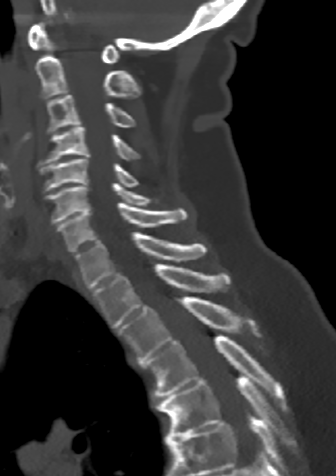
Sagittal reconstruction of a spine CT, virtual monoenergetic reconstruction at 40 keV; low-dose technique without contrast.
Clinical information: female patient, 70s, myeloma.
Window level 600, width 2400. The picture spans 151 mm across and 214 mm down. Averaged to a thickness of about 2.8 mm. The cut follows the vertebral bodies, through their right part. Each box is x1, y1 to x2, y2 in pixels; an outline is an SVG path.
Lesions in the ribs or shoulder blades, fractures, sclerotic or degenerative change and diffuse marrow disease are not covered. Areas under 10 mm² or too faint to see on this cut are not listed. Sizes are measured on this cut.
The image shows C1 to T7.
Levels:
C1: x1=28 y1=24 x2=119 y2=63; C2: x1=35 y1=56 x2=140 y2=97; C3: x1=47 y1=95 x2=135 y2=130; C4: x1=49 y1=126 x2=137 y2=159; C5: x1=40 y1=158 x2=138 y2=189; C6: x1=47 y1=184 x2=150 y2=222; C7: x1=58 y1=203 x2=185 y2=251; T1: x1=76 y1=233 x2=204 y2=287; T2: x1=93 y1=265 x2=229 y2=327; T3: x1=118 y1=298 x2=258 y2=364; T4: x1=144 y1=336 x2=287 y2=410; T5: x1=157 y1=377 x2=274 y2=434; T6: x1=166 y1=419 x2=289 y2=475; T7: x1=223 y1=453 x2=279 y2=475
Findings:
| Finding | Size | Location |
|---|---|---|
| focal osteolytic lesion | 6 x 4 mm | x1=53 y1=106 x2=65 y2=118 |
| focal osteolytic lesion | 9 x 7 mm | x1=186 y1=411 x2=204 y2=425 |